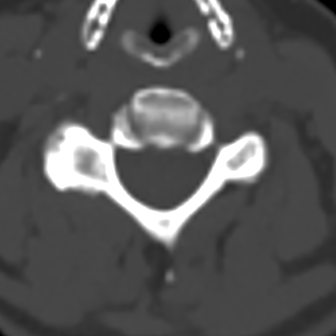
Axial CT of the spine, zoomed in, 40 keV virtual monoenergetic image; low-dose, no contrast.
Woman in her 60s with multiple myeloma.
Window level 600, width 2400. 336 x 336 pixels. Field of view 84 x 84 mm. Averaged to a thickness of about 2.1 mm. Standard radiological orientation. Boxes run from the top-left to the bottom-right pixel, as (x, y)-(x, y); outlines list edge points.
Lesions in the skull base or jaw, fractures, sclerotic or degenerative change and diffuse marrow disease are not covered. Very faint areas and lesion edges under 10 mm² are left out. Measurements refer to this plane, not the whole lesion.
The slice lies in the cervical spine.
Vertebra: (44, 110)-(266, 241).
Spine lesions on this image:
No lytic lesion was outlined on this cut.